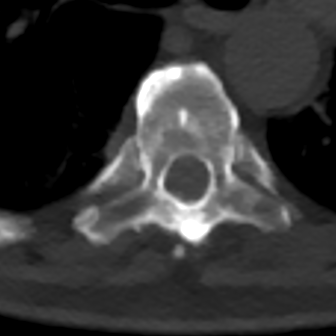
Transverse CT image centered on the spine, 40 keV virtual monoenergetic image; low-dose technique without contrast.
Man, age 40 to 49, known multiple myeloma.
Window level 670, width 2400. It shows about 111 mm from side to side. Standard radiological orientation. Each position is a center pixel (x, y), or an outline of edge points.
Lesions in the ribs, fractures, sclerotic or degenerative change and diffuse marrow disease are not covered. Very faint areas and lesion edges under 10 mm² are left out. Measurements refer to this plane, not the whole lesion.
The slice lies in the thoracic spine.
Lesions:
No focal lytic lesion is marked on this image.